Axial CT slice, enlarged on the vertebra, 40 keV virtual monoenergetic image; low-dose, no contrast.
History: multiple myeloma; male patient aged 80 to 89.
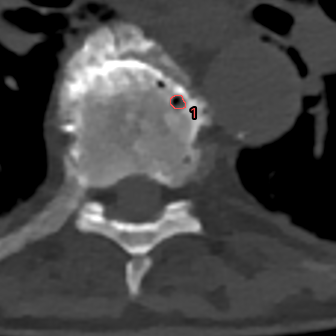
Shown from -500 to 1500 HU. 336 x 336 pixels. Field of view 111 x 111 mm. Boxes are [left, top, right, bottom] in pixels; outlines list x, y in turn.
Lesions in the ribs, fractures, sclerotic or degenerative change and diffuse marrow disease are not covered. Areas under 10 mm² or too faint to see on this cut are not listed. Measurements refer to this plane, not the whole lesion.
The slice lies in the thoracic spine.
Vertebra: [61, 37, 208, 255].
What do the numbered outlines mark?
1. Lytic lesion, 0.5 x 0.4 cm, at [171, 96, 184, 107].